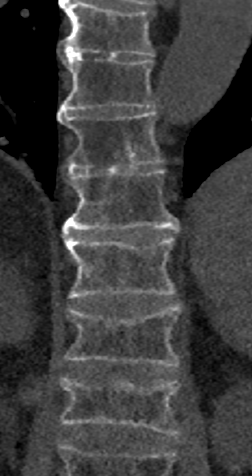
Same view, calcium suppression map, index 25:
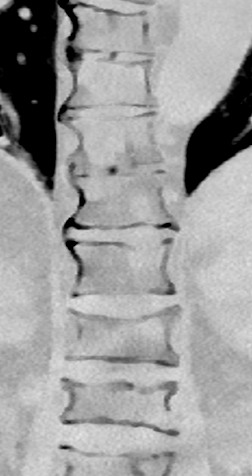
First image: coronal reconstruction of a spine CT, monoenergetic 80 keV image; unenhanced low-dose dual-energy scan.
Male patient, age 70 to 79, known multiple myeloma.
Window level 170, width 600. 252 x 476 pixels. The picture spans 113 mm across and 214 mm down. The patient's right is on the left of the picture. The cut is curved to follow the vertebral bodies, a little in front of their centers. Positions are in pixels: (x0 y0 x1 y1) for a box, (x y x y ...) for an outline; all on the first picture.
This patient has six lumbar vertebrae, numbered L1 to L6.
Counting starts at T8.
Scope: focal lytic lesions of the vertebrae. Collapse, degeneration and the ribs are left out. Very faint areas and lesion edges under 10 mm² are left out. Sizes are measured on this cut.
Vertebrae in view: T8 to L3.
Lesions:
Focal lytic lesion, 2.8 x 1.1 cm, in 3 parts (size of the first), outline (135 17 140 21 140 25 136 31 141 35 139 36 126 40 123 33 119 33 117 36 114 33 111 36 104 33 103 35 109 38 105 48 100 45 97 46 84 43 82 39 84 29 94 31 97 36 100 35 102 31 120 32 119 20 124 22 124 30 127 31 134 25), (95 19 105 27) and (145 12 154 19). Focal lytic lesion, 2.6 x 1.9 cm, in 2 parts (size of the first), outline (84 121 115 121 116 130 122 134 124 147 122 150 117 148 113 151 111 161 92 162 88 159 88 152 84 149 84 134 73 123) and (78 62 117 102). Focal lytic lesion, 1.4 x 0.8 cm, outline (131 120 139 120 142 137 145 141 149 141 149 144 132 142 133 134 127 125). 1.2 x 0.7 cm focal lytic lesion, in 2 parts (size of the first), (86 177 105 200) and (112 180 122 189). 1.4 x 1.0 cm focal lytic lesion, at (130 194 152 220). 1.0 x 0.8 cm focal lytic lesion, at (127 253 144 272). Focal lytic lesion, 1.9 x 0.8 cm, outline (107 335 119 338 121 348 109 347 110 353 107 354 97 354 95 351 90 354 86 354 84 351 79 352 81 349 102 349 104 347 102 341). Focal lytic lesion, partly shown, at (142 461 164 475).
In all, eight focal lytic lesions on this image.